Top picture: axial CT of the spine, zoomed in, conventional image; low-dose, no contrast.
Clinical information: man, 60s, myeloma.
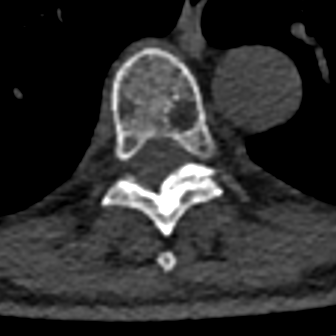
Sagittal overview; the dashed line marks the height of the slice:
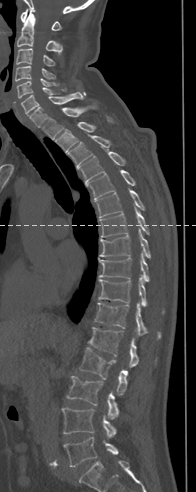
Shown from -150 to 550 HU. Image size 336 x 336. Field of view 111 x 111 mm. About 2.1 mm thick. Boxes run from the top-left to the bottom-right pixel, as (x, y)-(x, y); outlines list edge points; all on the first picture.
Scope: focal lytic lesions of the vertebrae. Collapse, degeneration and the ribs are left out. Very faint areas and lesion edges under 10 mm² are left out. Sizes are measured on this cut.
The slice cuts parts of T7 and T8.
T7 lies at (102, 48)-(222, 233).
Recorded lesions:
Lytic lesion, 7 x 5 mm, at (120, 99)-(135, 118). Lytic lesion, 5 x 4 mm, at (123, 137)-(136, 151). Lytic lesion, 4 x 3 mm, at (140, 57)-(151, 67). 11 x 9 mm lytic lesion, at (170, 98)-(196, 130).
In all, four lytic lesions on this image. Largest: 11 x 9 mm.